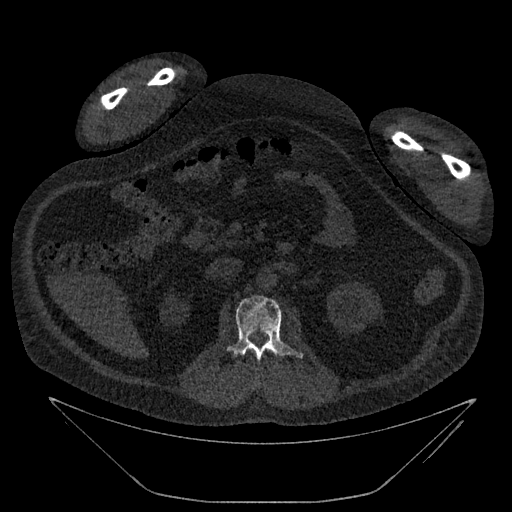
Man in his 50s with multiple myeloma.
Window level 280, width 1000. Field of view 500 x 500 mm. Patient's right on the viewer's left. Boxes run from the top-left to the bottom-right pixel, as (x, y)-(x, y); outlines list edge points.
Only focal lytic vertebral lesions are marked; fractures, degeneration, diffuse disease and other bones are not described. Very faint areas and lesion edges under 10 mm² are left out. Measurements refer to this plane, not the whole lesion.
Axial CT slice of the trunk, standard (polyenergetic) image; non-contrast, dual-layer spectral CT.
Region: lumbar spine.
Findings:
- 7 by 3 mm focal lytic lesion, at (240, 317)-(242, 323).
- 10 by 8 mm focal lytic lesion, at (242, 304)-(251, 311).
- 18 by 8 mm focal lytic lesion, at (265, 301)-(276, 317).
- 7 by 3 mm focal lytic lesion, at (273, 331)-(275, 337).